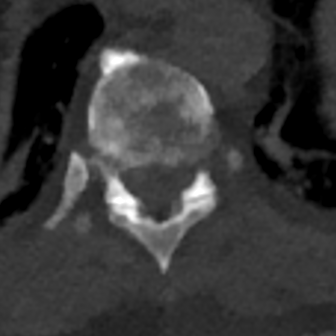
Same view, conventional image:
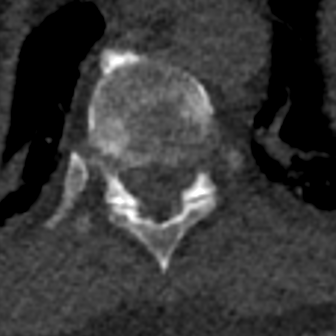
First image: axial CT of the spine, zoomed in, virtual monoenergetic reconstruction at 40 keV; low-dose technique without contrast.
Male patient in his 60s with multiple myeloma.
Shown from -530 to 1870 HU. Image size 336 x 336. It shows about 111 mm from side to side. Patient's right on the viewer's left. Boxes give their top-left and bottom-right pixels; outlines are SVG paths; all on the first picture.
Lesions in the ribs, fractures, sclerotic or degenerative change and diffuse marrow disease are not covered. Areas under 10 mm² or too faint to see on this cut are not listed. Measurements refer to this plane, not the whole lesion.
Thoracic spine.
Levels in the slice: T10 and T11.
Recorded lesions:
No lytic lesion was outlined on this cut.